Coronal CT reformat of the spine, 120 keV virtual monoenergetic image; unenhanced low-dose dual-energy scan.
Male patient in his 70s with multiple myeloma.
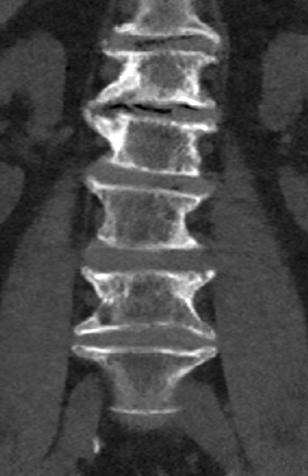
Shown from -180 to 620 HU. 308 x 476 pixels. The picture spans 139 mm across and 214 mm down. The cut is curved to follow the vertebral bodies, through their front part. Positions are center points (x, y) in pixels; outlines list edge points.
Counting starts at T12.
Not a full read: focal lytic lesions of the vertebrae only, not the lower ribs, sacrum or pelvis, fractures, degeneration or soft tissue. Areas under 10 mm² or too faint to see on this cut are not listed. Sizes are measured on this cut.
The image shows T12 to L5.
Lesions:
[{"label": "focal lytic lesion", "size": "10 by 4 mm", "location": "center (160, 135)"},
{"label": "focal lytic lesion", "size": "5 by 4 mm", "location": "center (140, 287)"}]